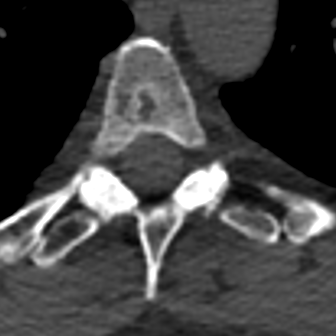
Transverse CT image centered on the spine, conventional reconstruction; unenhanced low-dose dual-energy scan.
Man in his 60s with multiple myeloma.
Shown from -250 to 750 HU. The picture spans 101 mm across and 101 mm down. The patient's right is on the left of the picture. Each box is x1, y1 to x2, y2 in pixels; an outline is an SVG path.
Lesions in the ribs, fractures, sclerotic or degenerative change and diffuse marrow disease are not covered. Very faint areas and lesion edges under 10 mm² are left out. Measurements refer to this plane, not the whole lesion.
The slice lies in the thoracic spine.
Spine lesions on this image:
7 x 4 mm focal osteolytic lesion, at x1=116 y1=93 x2=130 y2=114. 8 x 5 mm focal osteolytic lesion, at x1=138 y1=94 x2=156 y2=121.
In all, two focal osteolytic lesions on this image. The largest measures 8 x 5 mm.